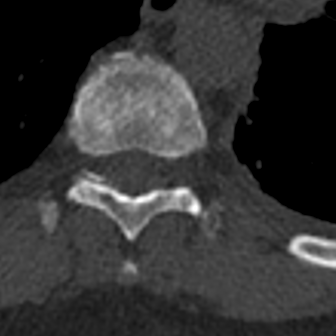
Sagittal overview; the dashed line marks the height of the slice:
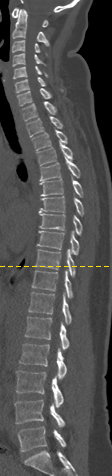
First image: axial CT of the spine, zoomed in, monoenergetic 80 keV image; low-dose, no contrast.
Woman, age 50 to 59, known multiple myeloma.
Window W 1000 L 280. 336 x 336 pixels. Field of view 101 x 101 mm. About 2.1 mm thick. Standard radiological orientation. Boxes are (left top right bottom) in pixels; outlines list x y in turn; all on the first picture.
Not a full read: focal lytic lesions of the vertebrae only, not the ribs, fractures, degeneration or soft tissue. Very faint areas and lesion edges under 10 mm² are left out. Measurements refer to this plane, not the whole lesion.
This is T10.
Lesions:
No lytic lesion is recorded on this cut.